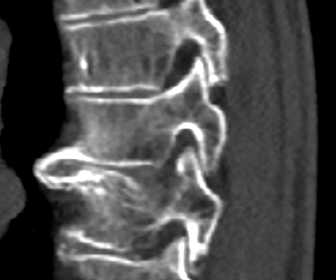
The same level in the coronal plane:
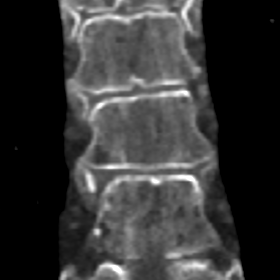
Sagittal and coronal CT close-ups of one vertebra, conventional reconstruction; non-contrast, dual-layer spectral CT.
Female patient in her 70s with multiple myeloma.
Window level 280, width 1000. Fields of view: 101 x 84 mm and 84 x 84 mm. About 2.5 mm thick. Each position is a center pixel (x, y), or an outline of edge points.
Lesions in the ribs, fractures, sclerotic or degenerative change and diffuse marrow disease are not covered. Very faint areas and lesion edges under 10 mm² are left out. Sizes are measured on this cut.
Thoracic spine.
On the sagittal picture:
4 x 3 mm focal osteolytic lesion, at center (161, 63). Focal osteolytic lesion, 10 x 5 mm, outline (135, 145) (160, 145) (160, 148) (152, 158) (139, 160) (129, 157) (129, 152). Focal osteolytic lesion, 10 x 5 mm, outline (137, 219) (152, 221) (141, 228) (147, 232) (147, 239) (134, 244) (132, 231).
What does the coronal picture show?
5 x 4 mm focal osteolytic lesion, at center (100, 156). 5 x 3 mm focal osteolytic lesion, at center (104, 230).
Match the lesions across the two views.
The lesion at center (144, 152) (sagittal) is the one at center (100, 156) (coronal): 9 mm front to back, 4 mm side to side, 5 mm tall.
The lesion at center (142, 231) (sagittal) is the one at center (104, 230) (coronal): 6 mm front to back, 3 mm side to side, 8 mm tall.